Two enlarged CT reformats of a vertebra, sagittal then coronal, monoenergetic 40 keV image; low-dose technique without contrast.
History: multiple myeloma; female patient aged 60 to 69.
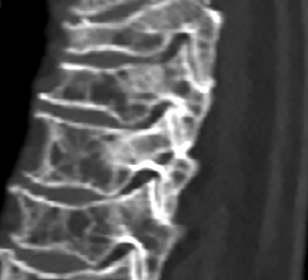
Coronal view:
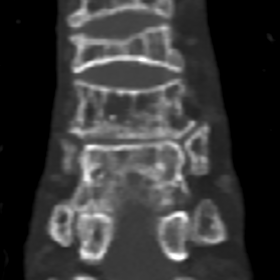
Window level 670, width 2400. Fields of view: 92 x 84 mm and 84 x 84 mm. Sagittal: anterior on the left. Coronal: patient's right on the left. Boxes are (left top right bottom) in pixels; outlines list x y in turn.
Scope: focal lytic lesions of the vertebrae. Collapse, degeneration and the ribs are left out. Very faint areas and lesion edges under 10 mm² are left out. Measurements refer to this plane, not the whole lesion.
Thoracic spine.
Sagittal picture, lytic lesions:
| Label | Size on this cut | Position |
|---|---|---|
| focal lytic lesion | 0.6 x 0.5 cm | in 2 parts (size of the first), (112 29 131 44) and (136 35 160 48) |
| focal lytic lesion | 1.2 x 0.9 cm | in 2 parts (size of the first), (93 75 124 112) and (63 87 82 98) |
| focal lytic lesion | 1.9 x 1.3 cm | outline (69 130 77 141 80 134 84 133 88 141 94 141 101 146 98 160 102 169 108 173 107 182 101 184 92 177 85 178 78 163 68 172 59 170 54 165 54 148 58 147 66 152 72 146 67 135) |
| focal lytic lesion | 2.4 x 1.2 cm | outline (52 209 57 209 58 212 46 225 49 231 58 225 65 229 70 214 81 211 88 220 88 225 82 229 82 233 87 235 95 228 96 214 99 214 108 226 109 232 104 236 107 241 101 242 96 252 92 251 92 243 85 236 75 236 70 240 55 240 48 237 32 242 31 232) |
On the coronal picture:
| Label | Size on this cut | Position |
|---|---|---|
| focal lytic lesion | partly shown | (87 0 109 11) |
| focal lytic lesion | 0.6 x 0.3 cm | (84 45 102 60) |
| focal lytic lesion | 1.5 x 0.9 cm | in 2 parts (size of the first), (103 95 151 124) and (85 103 93 126) |
| focal lytic lesion | 0.4 x 0.3 cm | (165 85 177 97) |
| focal lytic lesion | 0.6 x 0.4 cm | (168 111 187 127) |